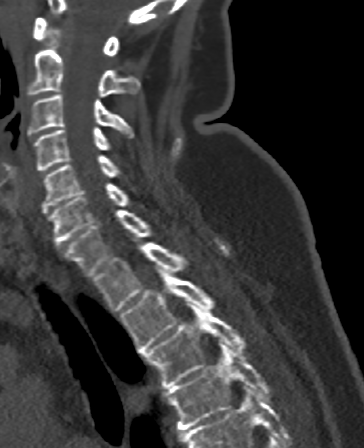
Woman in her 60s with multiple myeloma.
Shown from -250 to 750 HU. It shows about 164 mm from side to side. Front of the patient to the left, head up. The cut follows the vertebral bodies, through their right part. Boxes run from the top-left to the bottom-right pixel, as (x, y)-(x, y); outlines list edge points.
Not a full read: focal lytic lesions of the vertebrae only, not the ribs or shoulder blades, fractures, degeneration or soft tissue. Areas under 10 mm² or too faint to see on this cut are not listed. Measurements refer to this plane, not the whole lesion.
Sagittal reconstruction of a spine CT, conventional reconstruction; low-dose technique without contrast.
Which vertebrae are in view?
Levels shown: C1 to T5.
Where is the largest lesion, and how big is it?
Osteolytic lesion, 1.1 x 0.7 cm, at (166, 354)-(186, 374).
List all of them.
Osteolytic lesion, 1.1 x 0.7 cm, at (166, 354)-(186, 374).
Osteolytic lesion, 0.5 x 0.3 cm, at (204, 428)-(213, 435).
Osteolytic lesion, 0.9 x 0.4 cm, at (228, 430)-(247, 439).